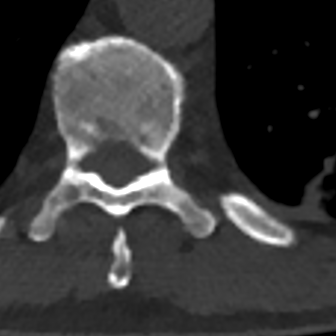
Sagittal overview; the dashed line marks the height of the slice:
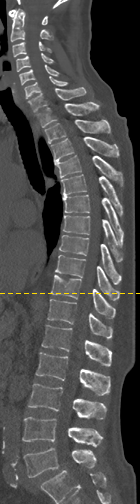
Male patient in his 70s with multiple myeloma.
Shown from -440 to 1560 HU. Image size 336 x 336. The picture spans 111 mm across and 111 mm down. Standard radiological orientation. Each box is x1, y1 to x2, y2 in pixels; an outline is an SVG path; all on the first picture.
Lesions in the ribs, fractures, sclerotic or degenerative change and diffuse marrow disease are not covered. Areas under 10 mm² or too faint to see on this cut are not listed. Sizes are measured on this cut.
First image: transverse CT image centered on the spine, virtual monoenergetic reconstruction at 40 keV; low-dose technique without contrast.
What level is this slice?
The slice cuts parts of T9 and T10.
Vertebra: x1=28 y1=37 x2=216 y2=240.
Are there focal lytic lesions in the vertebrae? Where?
No lytic lesion is recorded on this cut.